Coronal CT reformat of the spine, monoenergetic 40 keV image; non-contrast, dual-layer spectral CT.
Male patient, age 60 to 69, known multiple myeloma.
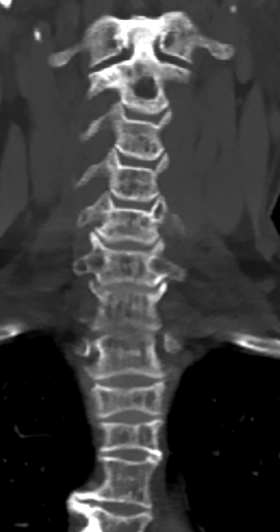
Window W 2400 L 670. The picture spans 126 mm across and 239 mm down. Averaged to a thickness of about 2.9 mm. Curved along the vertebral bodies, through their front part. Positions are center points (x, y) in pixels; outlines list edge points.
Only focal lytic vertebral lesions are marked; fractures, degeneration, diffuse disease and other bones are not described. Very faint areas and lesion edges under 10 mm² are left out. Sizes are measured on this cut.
Vertebrae in view: C1 to T5.
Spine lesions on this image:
Focal osteolytic lesion, 11 x 10 mm, at center (144, 86). 5 x 3 mm focal osteolytic lesion, at center (126, 271). 6 x 2 mm focal osteolytic lesion, at center (141, 268). Focal osteolytic lesion, 6 x 3 mm, at center (109, 311). Focal osteolytic lesion, 10 x 4 mm, at center (116, 344). Focal osteolytic lesion, 5 x 2 mm, at center (104, 397). Focal osteolytic lesion, 6 x 4 mm, at center (149, 398). Focal osteolytic lesion, 8 x 6 mm, in 2 parts (size of the first), center (119, 436) and center (144, 436). Focal osteolytic lesion, 10 x 6 mm, in 2 parts (size of the first), center (133, 489) and center (131, 470). Partly shown focal osteolytic lesion, at center (126, 526).
In all, ten focal osteolytic lesions on this image.